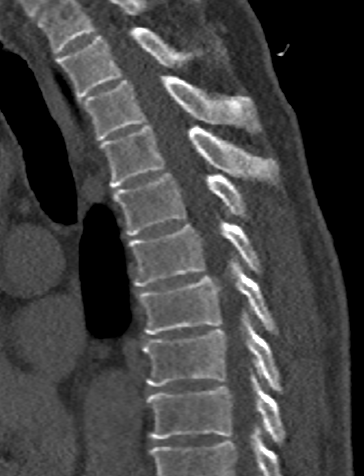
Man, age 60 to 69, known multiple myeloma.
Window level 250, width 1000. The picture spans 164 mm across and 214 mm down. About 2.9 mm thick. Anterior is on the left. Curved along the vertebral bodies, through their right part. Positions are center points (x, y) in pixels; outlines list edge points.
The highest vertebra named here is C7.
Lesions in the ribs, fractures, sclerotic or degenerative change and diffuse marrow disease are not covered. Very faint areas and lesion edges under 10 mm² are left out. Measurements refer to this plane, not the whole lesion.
Spine CT, sagittal reformat, standard (polyenergetic) image; low-dose, no contrast.
The image shows C7 to T10.
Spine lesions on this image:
7 by 5 mm osteolytic lesion, at center (65, 11). Osteolytic lesion, 8 by 5 mm, at center (139, 142).
Summary: two osteolytic lesions.